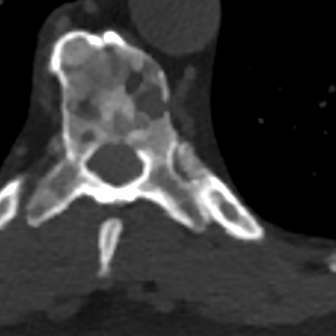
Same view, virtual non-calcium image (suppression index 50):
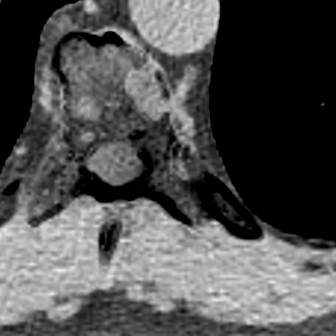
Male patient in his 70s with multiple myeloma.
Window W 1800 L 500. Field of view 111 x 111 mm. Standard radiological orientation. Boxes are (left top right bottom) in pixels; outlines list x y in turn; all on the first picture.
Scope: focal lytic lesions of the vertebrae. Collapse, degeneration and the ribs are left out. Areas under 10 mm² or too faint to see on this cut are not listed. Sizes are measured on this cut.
First image: transverse CT image centered on the spine, monoenergetic 40 keV image; low-dose, no contrast.
The slice lies in the thoracic spine.
The slice cuts parts of T9 and T10.
Vertebra: (28 32 207 229).
Recorded lesions:
- 8 x 7 mm lytic lesion, at (75 98 98 120).
- 5 x 3 mm lytic lesion, at (81 130 94 141).
- 19 x 10 mm lytic lesion, outline (129 71 142 72 142 80 139 84 141 91 151 85 160 90 160 98 169 106 161 117 152 119 144 111 137 109 134 95 125 91).